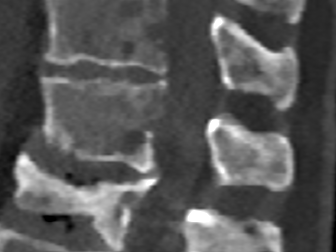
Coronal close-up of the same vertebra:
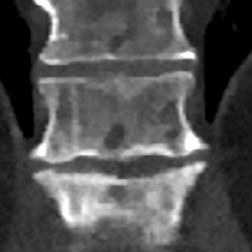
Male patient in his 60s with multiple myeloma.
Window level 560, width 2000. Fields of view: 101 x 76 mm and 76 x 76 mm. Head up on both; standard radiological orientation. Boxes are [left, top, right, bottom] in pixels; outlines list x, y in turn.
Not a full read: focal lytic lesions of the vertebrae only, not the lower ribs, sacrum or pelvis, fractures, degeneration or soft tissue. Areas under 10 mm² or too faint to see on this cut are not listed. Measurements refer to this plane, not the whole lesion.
Spine CT, one level in sagittal and coronal reformats, monoenergetic 40 keV image; non-contrast, dual-layer spectral CT.
Region: thoracic and lumbar spine.
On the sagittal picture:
Focal lytic lesion, 9 x 6 mm, outline [132, 129, 140, 129, 145, 141, 137, 143, 132, 153, 127, 154, 120, 146, 124, 132].
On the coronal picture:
Focal lytic lesion, 8 x 5 mm, outline [117, 124, 124, 130, 119, 144, 115, 148, 105, 147, 104, 140, 108, 132]. Focal lytic lesion, 11 x 6 mm, outline [172, 101, 178, 110, 178, 123, 181, 126, 177, 136, 166, 134, 176, 129, 175, 116, 168, 122, 160, 121, 160, 112, 163, 109, 167, 110].
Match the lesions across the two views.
Sagittal [120, 129, 145, 154] matches coronal [104, 124, 124, 148]; AP 8 mm, transverse 6 mm, craniocaudal 8 mm.